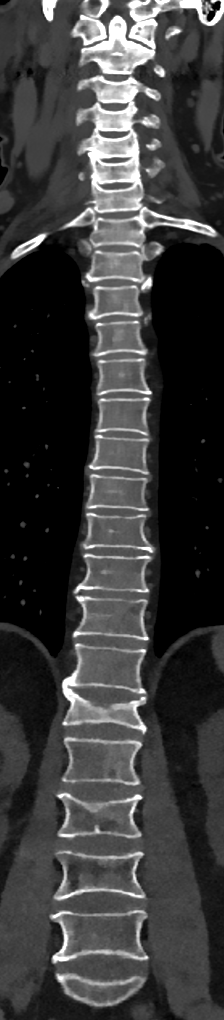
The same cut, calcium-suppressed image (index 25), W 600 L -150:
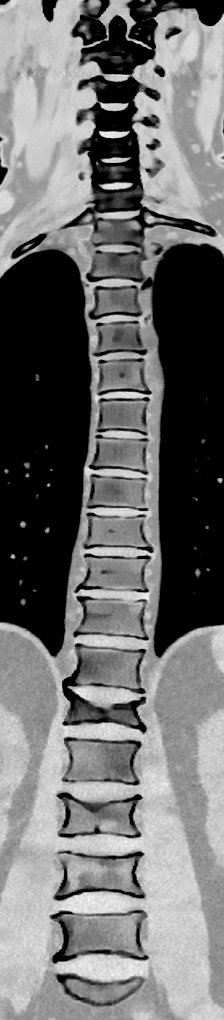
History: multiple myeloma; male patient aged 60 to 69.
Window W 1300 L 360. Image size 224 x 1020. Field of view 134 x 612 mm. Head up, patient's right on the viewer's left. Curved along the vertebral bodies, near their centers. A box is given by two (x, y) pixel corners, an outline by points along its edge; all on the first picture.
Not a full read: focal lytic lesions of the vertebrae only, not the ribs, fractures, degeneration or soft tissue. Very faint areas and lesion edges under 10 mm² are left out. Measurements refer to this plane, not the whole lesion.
First image: spine CT, coronal reformat, 40 keV virtual monoenergetic image; low-dose technique without contrast.
Levels shown: C1 to L5.
Recorded lesions:
6 x 4 mm osteolytic lesion, at (130, 221)-(139, 228). Osteolytic lesion, 5 x 3 mm, at (74, 748)-(80, 754). Osteolytic lesion, 5 x 3 mm, at (109, 770)-(115, 775). Osteolytic lesion, 11 x 7 mm, at (99, 819)-(117, 830). Osteolytic lesion, 16 x 8 mm, at (67, 865)-(80, 890).
Summary: five osteolytic lesions. The largest measures 16 x 8 mm.